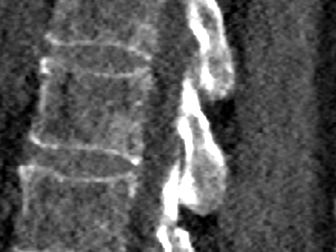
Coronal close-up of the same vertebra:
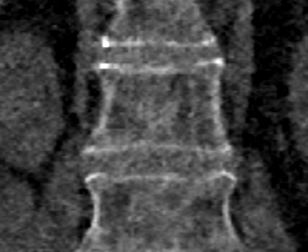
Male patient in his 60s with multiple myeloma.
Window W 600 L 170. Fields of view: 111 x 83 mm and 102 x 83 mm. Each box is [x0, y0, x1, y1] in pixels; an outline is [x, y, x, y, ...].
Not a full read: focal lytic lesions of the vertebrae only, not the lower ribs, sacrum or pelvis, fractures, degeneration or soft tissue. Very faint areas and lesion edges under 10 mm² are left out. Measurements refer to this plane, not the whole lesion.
Two enlarged CT reformats of a vertebra, sagittal then coronal, conventional reconstruction; low-dose technique without contrast.
The pictures show the thoracic and lumbar spine.
Centered on L1. Neighbors in view: T12 and L2.
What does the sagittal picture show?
- Osteolytic lesion, 16 mm, outline [67, 73, 73, 74, 74, 81, 68, 84, 68, 98, 73, 102, 70, 106, 70, 117, 63, 121, 59, 119, 60, 107, 63, 103, 63, 91, 60, 85, 66, 81].
- Osteolytic lesion, 7 mm, at [39, 177, 51, 196].
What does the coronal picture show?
Osteolytic lesion, partly visible, outline [130, 0, 144, 0, 142, 5, 150, 14, 150, 18, 144, 22, 145, 26, 128, 24, 128, 12, 133, 8].
Osteolytic lesion, 8 mm, at [111, 105, 124, 128].
Osteolytic lesion, 16 mm, seen as 2 separate areas, of which the first was measured, outline [173, 74, 182, 74, 188, 81, 185, 85, 190, 90, 190, 111, 184, 122, 177, 120, 182, 96, 178, 90, 171, 88, 170, 81] and [194, 80, 207, 96].
Osteolytic lesion, 8 mm, outline [118, 183, 124, 184, 130, 190, 128, 202, 120, 208, 109, 204].
Osteolytic lesion, 11 mm, outline [209, 198, 213, 198, 215, 202, 221, 202, 220, 215, 207, 215, 201, 210, 190, 208, 192, 202].
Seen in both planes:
Sagittal [39, 177, 51, 196] matches coronal [190, 198, 222, 215]; AP 4 mm, transverse 11 mm, craniocaudal 6 mm.